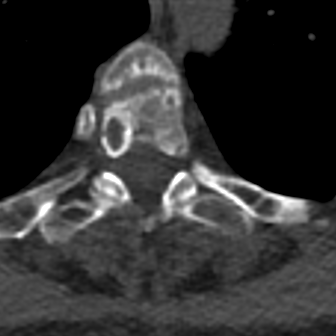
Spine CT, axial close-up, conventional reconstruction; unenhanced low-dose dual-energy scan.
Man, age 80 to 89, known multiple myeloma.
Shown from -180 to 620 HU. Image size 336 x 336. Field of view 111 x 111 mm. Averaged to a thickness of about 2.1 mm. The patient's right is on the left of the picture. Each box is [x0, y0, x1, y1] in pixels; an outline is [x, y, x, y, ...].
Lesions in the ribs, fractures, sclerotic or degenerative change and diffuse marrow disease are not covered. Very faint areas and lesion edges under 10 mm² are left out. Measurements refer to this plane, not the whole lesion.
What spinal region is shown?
Region: thoracic spine.
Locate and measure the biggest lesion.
- Focal osteolytic lesion, 10 x 5 mm, at [107, 119, 121, 148].